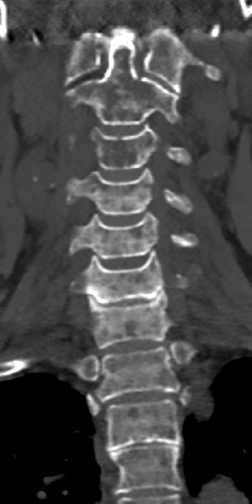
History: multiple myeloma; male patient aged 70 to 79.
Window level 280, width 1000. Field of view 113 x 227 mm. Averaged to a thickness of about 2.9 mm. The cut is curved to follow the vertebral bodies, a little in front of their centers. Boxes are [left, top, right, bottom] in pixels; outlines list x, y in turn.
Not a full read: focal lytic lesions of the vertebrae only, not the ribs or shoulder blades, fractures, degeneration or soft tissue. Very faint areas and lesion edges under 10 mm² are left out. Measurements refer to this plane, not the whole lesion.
Coronal CT reformat of the spine, conventional reconstruction; low-dose technique without contrast.
The image shows C1 to T4.
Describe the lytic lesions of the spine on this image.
Lytic lesion, 2.2 x 0.9 cm, seen as 3 separate areas, of which the first was measured, outline [124, 66, 127, 66, 127, 72, 134, 81, 146, 83, 153, 89, 151, 106, 146, 106, 148, 103, 146, 100, 137, 101, 126, 91, 118, 78, 118, 75, 124, 71, 122, 69], [105, 85, 121, 120] and [115, 109, 129, 118]; attenuation near 80 HU. 2.1 x 1.3 cm lytic lesion, at [96, 137, 136, 167]; attenuation near 80 HU. 0.5 x 0.4 cm lytic lesion, at [131, 227, 140, 236]. 0.5 x 0.4 cm lytic lesion, at [135, 273, 143, 282]. Lytic lesion, 0.5 x 0.4 cm, at [128, 408, 136, 416]. Lytic lesion, 0.4 x 0.3 cm, at [161, 457, 168, 464].
Summary: six lytic lesions. The largest measures 2.2 x 0.9 cm.